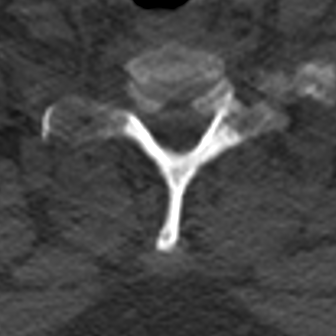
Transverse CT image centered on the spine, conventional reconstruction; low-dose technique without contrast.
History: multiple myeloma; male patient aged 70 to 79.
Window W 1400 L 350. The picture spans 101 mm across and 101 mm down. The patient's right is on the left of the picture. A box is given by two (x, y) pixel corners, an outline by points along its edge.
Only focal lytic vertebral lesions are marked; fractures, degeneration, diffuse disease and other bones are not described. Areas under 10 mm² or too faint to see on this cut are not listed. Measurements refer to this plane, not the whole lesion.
Cervical and thoracic spine.
Levels in the slice: C7 and T1.
Vertebra: (42, 81)-(285, 252).
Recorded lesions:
No lytic lesion is recorded on this cut.